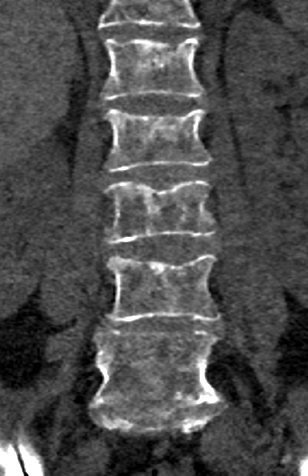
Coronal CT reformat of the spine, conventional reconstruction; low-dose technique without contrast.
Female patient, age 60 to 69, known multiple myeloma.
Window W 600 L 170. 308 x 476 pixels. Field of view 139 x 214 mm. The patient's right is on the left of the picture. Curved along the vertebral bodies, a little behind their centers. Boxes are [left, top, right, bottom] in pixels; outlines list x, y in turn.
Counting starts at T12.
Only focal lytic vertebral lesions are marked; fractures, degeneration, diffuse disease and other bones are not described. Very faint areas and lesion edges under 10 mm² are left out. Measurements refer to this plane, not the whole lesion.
The image shows T12 to L5.
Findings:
9 by 4 mm focal lytic lesion, at [128, 4, 146, 14]. Focal lytic lesion, 19 by 12 mm, in 4 parts (size of the first), [118, 198, 145, 235], outline [167, 194, 171, 197, 171, 200, 175, 202, 175, 207, 182, 211, 178, 215, 177, 221, 172, 224, 173, 228, 170, 228, 169, 225, 163, 222, 165, 218, 161, 209, 166, 204, 165, 197], outline [180, 198, 193, 198, 197, 201, 197, 217, 194, 226, 198, 230, 194, 231, 183, 228, 184, 225, 189, 223, 191, 214, 189, 207] and [201, 226, 212, 231]. Focal lytic lesion, 19 by 8 mm, at [120, 267, 138, 308]. 15 by 8 mm focal lytic lesion, outline [190, 268, 193, 271, 199, 271, 201, 273, 201, 276, 193, 284, 184, 282, 177, 285, 172, 284, 168, 280, 169, 274, 175, 273, 183, 281]. 8 by 5 mm focal lytic lesion, at [157, 340, 167, 358].
Total: five focal lytic lesions.